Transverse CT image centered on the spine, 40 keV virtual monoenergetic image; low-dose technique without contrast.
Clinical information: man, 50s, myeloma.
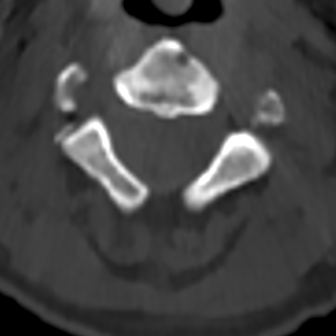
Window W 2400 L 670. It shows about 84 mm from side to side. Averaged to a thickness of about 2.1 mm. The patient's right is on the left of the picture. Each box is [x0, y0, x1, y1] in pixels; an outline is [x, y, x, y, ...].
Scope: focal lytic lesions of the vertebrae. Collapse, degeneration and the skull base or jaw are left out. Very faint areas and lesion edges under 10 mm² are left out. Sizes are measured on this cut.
The slice passes through C2.
C2 lies at [54, 41, 283, 210].
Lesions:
No focal lytic lesion is marked on this image.